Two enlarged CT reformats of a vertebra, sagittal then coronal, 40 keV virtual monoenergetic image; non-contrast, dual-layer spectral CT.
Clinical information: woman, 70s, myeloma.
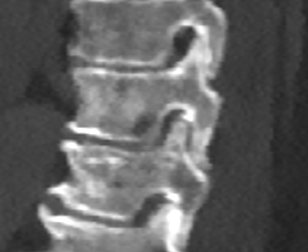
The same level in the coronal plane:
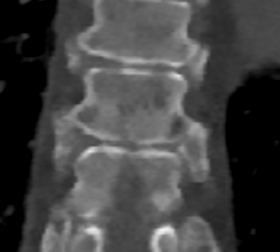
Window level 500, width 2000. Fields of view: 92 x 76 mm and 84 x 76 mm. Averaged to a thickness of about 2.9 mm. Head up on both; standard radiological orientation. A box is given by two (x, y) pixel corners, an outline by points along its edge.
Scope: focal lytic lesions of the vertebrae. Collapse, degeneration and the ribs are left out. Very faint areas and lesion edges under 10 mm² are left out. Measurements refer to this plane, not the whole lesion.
Thoracic spine.
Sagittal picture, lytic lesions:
9 x 4 mm lytic lesion, outline (145, 112) (155, 114) (156, 118) (144, 132) (132, 132) (132, 128) (140, 123).
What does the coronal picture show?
6 x 4 mm lytic lesion, at (171, 114)-(183, 135).
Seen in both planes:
Sagittal (132, 112)-(156, 134) matches coronal (171, 114)-(183, 135); AP 7 mm, transverse 4 mm, craniocaudal 7 mm.